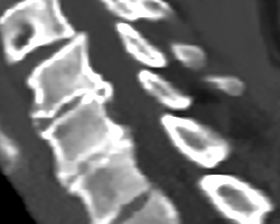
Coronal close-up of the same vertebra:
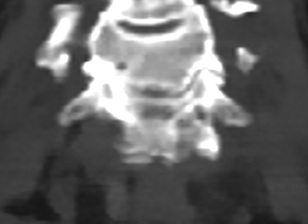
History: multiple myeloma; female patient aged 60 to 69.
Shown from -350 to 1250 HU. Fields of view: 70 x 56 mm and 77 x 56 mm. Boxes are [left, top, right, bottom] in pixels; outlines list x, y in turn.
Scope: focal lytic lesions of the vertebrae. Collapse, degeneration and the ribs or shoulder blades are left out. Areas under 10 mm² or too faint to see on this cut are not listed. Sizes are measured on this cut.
Two enlarged CT reformats of a vertebra, sagittal then coronal, monoenergetic 40 keV image; non-contrast, dual-layer spectral CT.
The pictures show the cervical and thoracic spine.
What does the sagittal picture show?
Lytic lesion, 5 by 3 mm, at [18, 24, 31, 44].
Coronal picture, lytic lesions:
No lytic lesion was outlined on this cut.